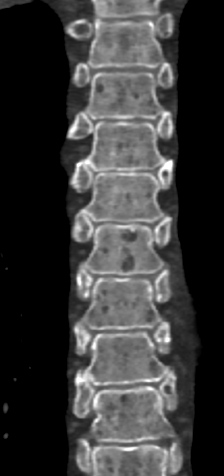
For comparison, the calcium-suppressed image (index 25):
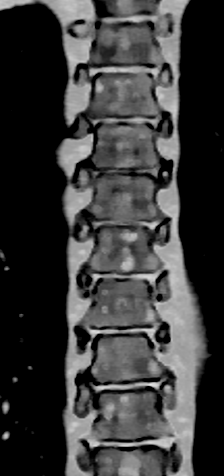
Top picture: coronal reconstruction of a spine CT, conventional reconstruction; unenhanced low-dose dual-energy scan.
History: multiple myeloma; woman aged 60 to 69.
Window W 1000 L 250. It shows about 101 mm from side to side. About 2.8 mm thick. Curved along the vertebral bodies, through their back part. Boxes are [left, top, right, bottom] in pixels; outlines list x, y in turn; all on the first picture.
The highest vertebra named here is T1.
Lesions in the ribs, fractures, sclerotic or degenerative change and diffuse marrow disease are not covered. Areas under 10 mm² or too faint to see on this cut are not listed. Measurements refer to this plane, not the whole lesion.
Levels shown: T1 to T10.
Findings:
0.7 x 0.5 cm focal lytic lesion, at [122, 257, 134, 270]. Focal lytic lesion, 0.6 x 0.5 cm, at [123, 232, 136, 243]. 0.6 x 0.3 cm focal lytic lesion, at [147, 308, 153, 321]. Focal lytic lesion, 0.5 x 0.3 cm, at [150, 361, 156, 370]. Focal lytic lesion, 0.4 x 0.3 cm, at [106, 404, 113, 411].
Summary: five focal lytic lesions.